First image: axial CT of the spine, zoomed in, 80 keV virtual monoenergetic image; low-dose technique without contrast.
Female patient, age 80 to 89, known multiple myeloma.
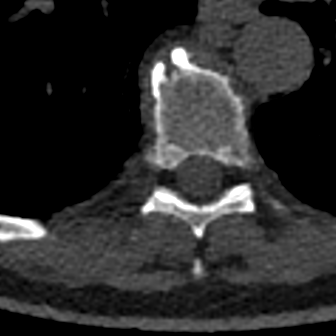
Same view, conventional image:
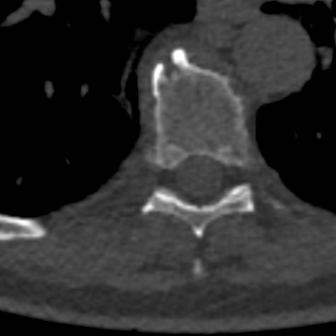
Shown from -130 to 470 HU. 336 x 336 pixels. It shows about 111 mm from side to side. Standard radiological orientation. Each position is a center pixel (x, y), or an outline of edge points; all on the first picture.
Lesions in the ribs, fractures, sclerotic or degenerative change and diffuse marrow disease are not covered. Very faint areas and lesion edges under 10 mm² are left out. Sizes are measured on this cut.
The slice lies in the thoracic spine.
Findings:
No lytic lesion is recorded on this cut.